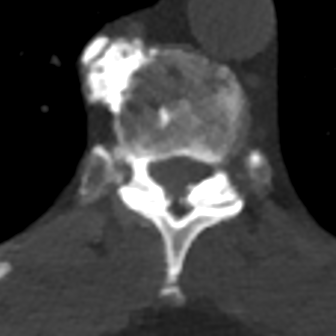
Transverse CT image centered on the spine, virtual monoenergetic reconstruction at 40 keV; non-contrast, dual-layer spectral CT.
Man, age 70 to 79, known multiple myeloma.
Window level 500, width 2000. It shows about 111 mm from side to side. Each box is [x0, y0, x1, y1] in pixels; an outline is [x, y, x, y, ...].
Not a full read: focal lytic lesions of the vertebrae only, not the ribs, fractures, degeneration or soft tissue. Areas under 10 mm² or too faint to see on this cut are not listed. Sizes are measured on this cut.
Region: thoracic spine.
The vertebra's cross-section is at [85, 38, 243, 205].
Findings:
Lytic lesion, 5 mm, in 2 parts (size of the first), [129, 103, 140, 114] and [147, 98, 159, 108]. 6 mm lytic lesion, in 2 parts (size of the first), [206, 77, 224, 89] and [168, 67, 178, 78].
Total: two lytic lesions. The largest measures 6 mm.